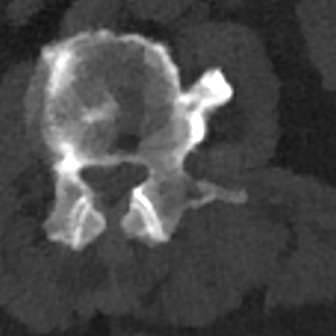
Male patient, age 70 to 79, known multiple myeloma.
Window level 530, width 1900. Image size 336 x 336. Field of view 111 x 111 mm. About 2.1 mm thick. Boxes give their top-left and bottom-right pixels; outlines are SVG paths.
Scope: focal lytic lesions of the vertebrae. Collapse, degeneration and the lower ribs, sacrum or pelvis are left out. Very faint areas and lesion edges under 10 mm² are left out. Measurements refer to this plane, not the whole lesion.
Axial CT slice, enlarged on the vertebra, monoenergetic 40 keV image; unenhanced low-dose dual-energy scan.
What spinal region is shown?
Region: lumbar spine.
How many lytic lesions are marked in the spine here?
One lytic lesion.
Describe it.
- Lytic lesion, 7 by 5 mm, at x1=118 y1=135 x2=139 y2=152.